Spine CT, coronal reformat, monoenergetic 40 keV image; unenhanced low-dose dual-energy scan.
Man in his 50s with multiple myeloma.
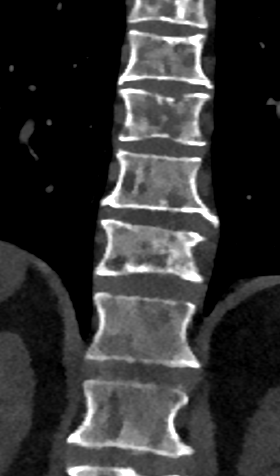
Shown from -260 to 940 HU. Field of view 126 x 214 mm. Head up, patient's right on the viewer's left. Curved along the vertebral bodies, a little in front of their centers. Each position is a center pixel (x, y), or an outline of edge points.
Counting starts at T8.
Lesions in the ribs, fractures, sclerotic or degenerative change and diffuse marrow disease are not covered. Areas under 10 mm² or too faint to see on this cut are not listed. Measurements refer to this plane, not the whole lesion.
The image shows T8 to L3.
Recorded lesions:
Lytic lesion, partly shown, at center (160, 7). Lytic lesion, 18 x 11 mm, in 4 parts (size of the first), outline (146, 38) (148, 39) (151, 48) (156, 39) (161, 39) (163, 41) (161, 47) (154, 47) (152, 50) (145, 52) (144, 55) (146, 59) (140, 62) (146, 64) (148, 67) (156, 69) (156, 73) (148, 73) (144, 69) (134, 68) (136, 64) (140, 62) (138, 60) (138, 51) (147, 43) (145, 42), center (189, 59), center (167, 65) and center (182, 46). Lytic lesion, 26 x 15 mm, outline (147, 96) (154, 97) (159, 105) (163, 105) (165, 101) (171, 103) (170, 105) (179, 114) (188, 112) (190, 118) (186, 119) (180, 126) (181, 132) (178, 136) (169, 138) (170, 136) (167, 133) (160, 132) (160, 129) (155, 125) (149, 124) (145, 117) (134, 114) (133, 107) (143, 106). 14 x 6 mm lytic lesion, at center (129, 180). 10 x 7 mm lytic lesion, in 2 parts (size of the first), center (176, 198) and center (139, 189). Lytic lesion, 10 x 7 mm, at center (116, 261). Lytic lesion, 14 x 6 mm, at center (151, 260). Lytic lesion, 20 x 8 mm, at center (113, 415).
Total: eight lytic lesions.